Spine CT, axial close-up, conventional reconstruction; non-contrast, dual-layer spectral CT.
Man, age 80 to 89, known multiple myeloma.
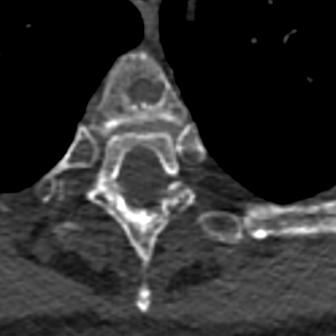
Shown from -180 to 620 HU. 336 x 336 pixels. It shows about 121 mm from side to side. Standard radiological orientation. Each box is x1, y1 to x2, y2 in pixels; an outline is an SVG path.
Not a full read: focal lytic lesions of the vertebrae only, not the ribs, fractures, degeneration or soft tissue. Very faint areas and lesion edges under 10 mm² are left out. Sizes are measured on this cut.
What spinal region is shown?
Thoracic spine.
Levels in the slice: T3, T4 and T5.
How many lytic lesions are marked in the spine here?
One lytic lesion.
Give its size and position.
Lytic lesion, 14 by 9 mm, at x1=127 y1=78 x2=164 y2=102.